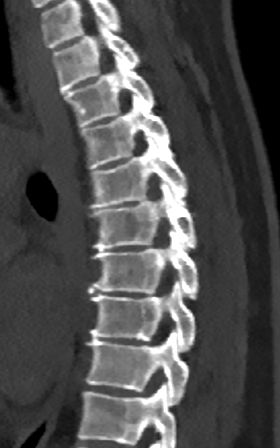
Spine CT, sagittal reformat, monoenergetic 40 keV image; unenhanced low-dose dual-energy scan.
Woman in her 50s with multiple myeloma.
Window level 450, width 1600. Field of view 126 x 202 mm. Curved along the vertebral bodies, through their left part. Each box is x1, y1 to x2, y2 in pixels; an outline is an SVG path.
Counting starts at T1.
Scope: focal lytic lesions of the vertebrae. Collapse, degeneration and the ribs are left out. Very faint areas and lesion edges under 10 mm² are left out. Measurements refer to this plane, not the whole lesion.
Vertebrae in view: T1 to T10.
Levels:
T1: x1=41 y1=0 x2=118 y2=47
T2: x1=52 y1=23 x2=138 y2=91
T3: x1=64 y1=56 x2=153 y2=126
T4: x1=81 y1=97 x2=169 y2=168
T5: x1=91 y1=138 x2=185 y2=206
T6: x1=95 y1=185 x2=196 y2=249
T7: x1=91 y1=232 x2=198 y2=297
T8: x1=91 y1=283 x2=196 y2=351
T9: x1=87 y1=332 x2=188 y2=404
T10: x1=78 y1=385 x2=175 y2=447
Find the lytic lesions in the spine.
Focal osteolytic lesion, 11 x 5 mm, at x1=125 y1=213 x2=137 y2=236.